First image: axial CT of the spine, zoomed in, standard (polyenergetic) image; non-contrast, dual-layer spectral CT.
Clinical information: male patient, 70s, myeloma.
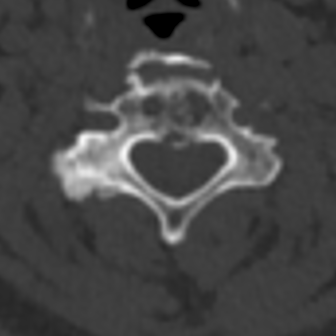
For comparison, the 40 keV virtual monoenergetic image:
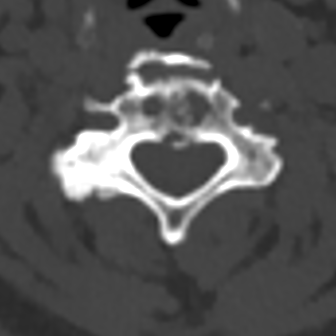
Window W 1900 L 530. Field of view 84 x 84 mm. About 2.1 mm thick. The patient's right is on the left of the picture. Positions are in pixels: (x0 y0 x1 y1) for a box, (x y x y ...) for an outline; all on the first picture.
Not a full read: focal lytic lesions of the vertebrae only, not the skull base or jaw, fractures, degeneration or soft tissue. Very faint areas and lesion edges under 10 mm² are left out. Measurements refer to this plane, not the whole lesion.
The slice lies in the cervical spine.
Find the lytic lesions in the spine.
[{"label": "focal osteolytic lesion", "size": "6 x 5 mm", "location": "(143 95 165 114)"},
{"label": "focal osteolytic lesion", "size": "8 x 6 mm", "location": "(186 92 212 124)"}]